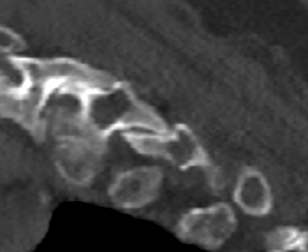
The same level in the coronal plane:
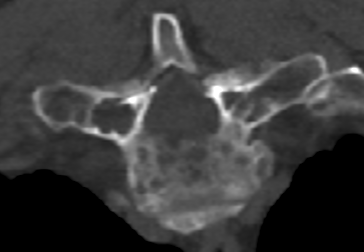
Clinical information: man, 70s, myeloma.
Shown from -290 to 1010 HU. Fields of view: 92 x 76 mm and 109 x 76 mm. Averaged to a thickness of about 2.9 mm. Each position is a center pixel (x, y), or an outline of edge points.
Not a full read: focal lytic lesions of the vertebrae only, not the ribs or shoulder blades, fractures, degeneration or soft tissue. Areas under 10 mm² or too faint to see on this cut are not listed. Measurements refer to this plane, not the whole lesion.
Two enlarged CT reformats of a vertebra, sagittal then coronal, conventional image; unenhanced low-dose dual-energy scan.
The pictures show the cervical and thoracic spine.
Centered on T1. Neighbors in view: C6, C7, T2 and T3.
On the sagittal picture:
| Label | Size on this cut | Position |
|---|---|---|
| osteolytic lesion | 12 x 8 mm | center (111, 108) |
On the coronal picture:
| Finding | Size | Location |
|---|---|---|
| osteolytic lesion | 12 x 10 mm | center (114, 116) |
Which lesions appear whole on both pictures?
The lesion at center (111, 108) (sagittal) is the one at center (114, 116) (coronal).